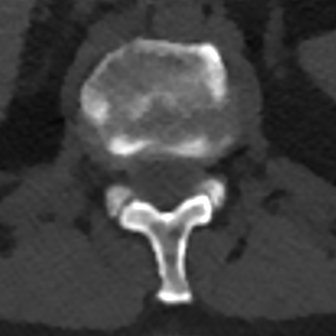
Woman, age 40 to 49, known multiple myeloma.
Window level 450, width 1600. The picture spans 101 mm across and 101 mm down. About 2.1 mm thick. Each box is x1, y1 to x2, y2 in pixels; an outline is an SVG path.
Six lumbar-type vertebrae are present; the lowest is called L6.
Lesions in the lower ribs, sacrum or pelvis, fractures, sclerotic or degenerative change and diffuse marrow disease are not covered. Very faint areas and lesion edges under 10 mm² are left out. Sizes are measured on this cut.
Transverse CT image centered on the spine, virtual monoenergetic reconstruction at 40 keV; low-dose, no contrast.
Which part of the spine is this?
Region: lumbar spine.
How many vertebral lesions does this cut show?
No lytic lesion is recorded on this cut.